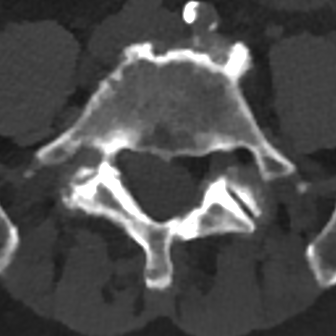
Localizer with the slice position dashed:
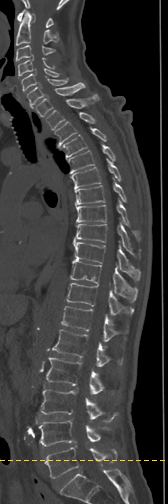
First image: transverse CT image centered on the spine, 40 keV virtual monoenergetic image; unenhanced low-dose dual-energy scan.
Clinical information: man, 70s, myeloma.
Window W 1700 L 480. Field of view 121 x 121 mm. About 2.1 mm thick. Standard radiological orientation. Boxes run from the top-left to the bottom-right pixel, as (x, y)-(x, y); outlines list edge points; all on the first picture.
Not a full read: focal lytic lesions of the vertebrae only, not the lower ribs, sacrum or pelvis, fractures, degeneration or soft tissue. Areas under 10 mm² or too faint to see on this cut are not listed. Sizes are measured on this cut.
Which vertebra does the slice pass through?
This is L5.
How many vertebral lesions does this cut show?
No focal lytic lesion is marked on this image.